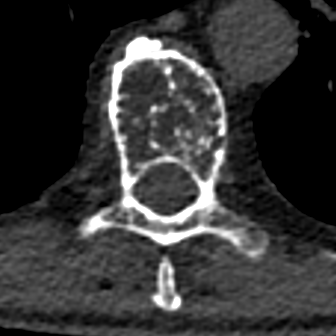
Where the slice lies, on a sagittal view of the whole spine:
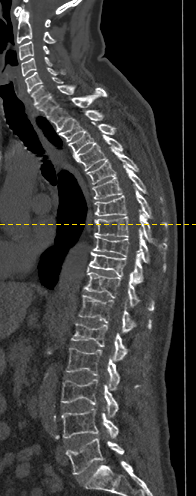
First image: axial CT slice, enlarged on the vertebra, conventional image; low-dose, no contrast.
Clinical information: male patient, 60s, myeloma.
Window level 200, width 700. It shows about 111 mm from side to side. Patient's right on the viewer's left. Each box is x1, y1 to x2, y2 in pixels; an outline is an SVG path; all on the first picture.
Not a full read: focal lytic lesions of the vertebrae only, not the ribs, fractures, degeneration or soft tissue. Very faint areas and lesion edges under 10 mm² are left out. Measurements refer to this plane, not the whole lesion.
Levels in the slice: T7 and T8.
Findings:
Focal osteolytic lesion, 36 x 30 mm, in 2 parts (size of the first), outline M140 62H151L159 69L167 77L168 96L197 117V103L180 91L186 81L171 77L175 63L190 71L211 98L209 110L217 117H198L196 126L190 129L176 126L175 141L168 147L151 134L147 143L157 155L133 162L127 154V137L119 129L118 114L123 110L119 104L126 96L119 89L124 75Z and outline M205 125L213 127L215 134L223 140L220 146L213 150L212 162L208 170L201 175L198 167L192 163V158L207 151L213 142V138L204 128Z.
Summary: one focal osteolytic lesion.